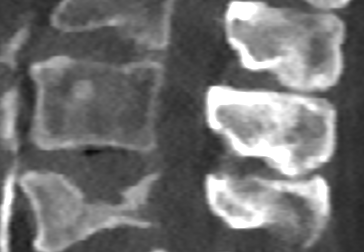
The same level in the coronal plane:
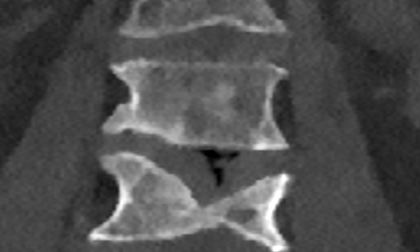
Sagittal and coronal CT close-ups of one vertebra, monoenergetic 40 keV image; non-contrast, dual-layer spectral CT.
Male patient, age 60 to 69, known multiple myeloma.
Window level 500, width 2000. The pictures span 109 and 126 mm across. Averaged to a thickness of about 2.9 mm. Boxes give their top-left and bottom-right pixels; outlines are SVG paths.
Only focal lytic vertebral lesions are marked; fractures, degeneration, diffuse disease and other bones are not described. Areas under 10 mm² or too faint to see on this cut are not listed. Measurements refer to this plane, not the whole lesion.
Region: lumbar spine.
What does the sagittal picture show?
33 x 21 mm lytic lesion, outline M75 66L87 70L108 67L113 74H135L139 83L146 78L152 82L150 105L137 132L129 136L116 123L104 127L100 133L89 130L86 113L98 87L87 72L73 80L68 94L59 99L62 131H53L47 114L50 88L57 86Z.
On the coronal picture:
Partly shown lytic lesion, at x1=139 y1=0 x2=161 y2=20. 25 x 16 mm lytic lesion, in 2 parts (size of the first), outline M179 63L189 75L192 71L195 73L199 67L203 71V130L199 133L192 131L188 124V107L193 95L188 93L186 87L180 91L175 85L172 101V94L169 91L164 93L162 99V90L159 87L151 96L148 81L145 80L143 83L150 67H166L168 71L165 78L169 80L171 70Z and x1=227 y1=65 x2=268 y2=127. Lytic lesion, 10 x 8 mm, in 3 parts (size of the first), outline M128 204L131 205L132 214L139 219L137 231L127 235L111 233L110 225L118 223L121 228L126 225L120 219Z, x1=145 y1=173 x2=157 y2=191 and x1=133 y1=186 x2=145 y2=200. Lytic lesion, 9 x 4 mm, at x1=227 y1=210 x2=255 y2=223.